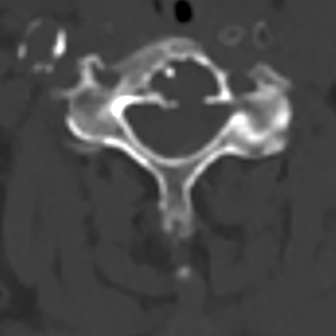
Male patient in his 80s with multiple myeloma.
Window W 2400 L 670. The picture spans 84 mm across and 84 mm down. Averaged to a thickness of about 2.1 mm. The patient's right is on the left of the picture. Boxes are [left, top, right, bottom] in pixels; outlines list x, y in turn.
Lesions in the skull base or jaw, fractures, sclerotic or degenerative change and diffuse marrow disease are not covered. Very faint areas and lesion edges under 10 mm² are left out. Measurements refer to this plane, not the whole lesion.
Axial CT slice, enlarged on the vertebra, virtual monoenergetic reconstruction at 40 keV; non-contrast, dual-layer spectral CT.
The slice lies in the cervical spine.
Lesions:
Lytic lesion, 17 x 11 mm, at [151, 61, 217, 103].
Summary: one lytic lesion.